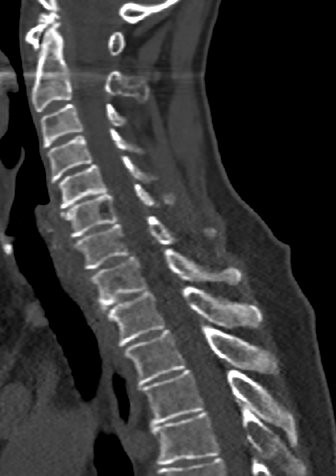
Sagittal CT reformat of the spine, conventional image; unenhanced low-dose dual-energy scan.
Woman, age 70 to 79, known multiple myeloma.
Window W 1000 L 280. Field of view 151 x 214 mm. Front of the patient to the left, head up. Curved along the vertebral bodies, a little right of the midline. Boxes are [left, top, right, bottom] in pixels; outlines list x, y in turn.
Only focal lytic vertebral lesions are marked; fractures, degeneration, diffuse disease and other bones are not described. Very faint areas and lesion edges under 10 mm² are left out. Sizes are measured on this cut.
Levels shown: C1 to T6.
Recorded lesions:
5 by 4 mm focal lytic lesion, at [111, 80, 120, 89].
7 by 5 mm focal lytic lesion, at [45, 116, 57, 127].
4 by 3 mm focal lytic lesion, at [78, 210, 86, 216].
8 by 6 mm focal lytic lesion, at [100, 200, 112, 218].
16 by 6 mm focal lytic lesion, outline [249, 423, 255, 424, 264, 432, 268, 438, 266, 445, 269, 451, 263, 450, 260, 444, 254, 440, 247, 429].